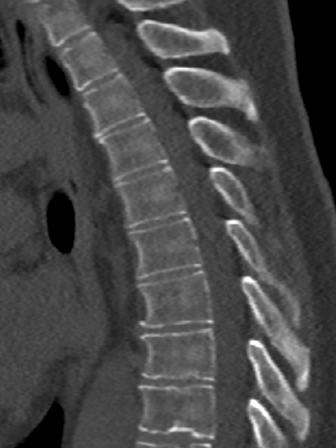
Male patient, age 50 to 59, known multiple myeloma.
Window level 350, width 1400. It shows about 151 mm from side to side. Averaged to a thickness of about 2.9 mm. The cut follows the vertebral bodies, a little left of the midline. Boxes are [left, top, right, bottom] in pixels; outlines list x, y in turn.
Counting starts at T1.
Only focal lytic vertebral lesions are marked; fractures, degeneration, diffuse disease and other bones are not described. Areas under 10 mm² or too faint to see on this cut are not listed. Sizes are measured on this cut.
Spine CT, sagittal reformat, standard (polyenergetic) image; low-dose, no contrast.
Levels shown: T1 to T10.
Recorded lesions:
Lytic lesion, partly shown, at [43, 0, 64, 13]. 1.5 x 0.7 cm lytic lesion, at [206, 136, 233, 155]; attenuation near 40 HU.
In all, two lytic lesions on this image.